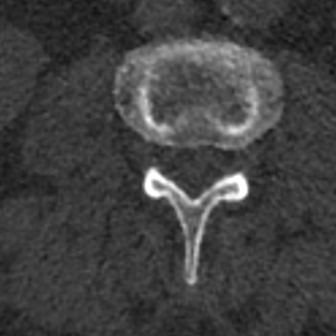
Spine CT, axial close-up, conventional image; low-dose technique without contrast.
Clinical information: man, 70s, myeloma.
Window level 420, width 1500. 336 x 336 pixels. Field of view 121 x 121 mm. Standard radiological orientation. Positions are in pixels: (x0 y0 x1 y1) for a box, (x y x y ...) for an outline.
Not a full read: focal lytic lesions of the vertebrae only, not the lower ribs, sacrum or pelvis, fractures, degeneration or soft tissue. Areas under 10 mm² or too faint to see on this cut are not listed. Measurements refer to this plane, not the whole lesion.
The slice lies in the lumbar spine.
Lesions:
No lytic lesion is recorded on this cut.